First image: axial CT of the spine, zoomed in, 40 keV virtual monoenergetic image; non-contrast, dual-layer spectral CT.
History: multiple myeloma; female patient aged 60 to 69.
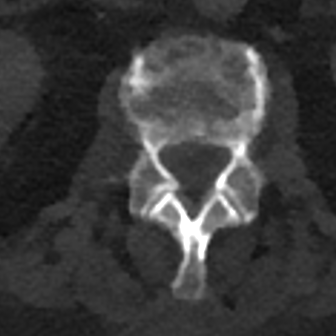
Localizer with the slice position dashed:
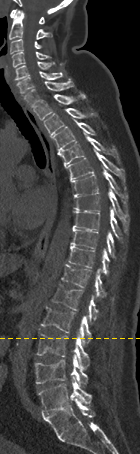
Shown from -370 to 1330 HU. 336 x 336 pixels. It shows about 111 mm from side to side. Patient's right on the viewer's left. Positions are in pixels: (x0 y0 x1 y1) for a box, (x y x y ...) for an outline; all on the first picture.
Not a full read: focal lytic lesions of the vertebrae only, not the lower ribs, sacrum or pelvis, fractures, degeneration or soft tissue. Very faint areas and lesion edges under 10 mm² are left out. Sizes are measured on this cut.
Levels in the slice: L1 and L2.
The vertebra's cross-section is at (124 38 266 220).
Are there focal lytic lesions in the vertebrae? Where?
No focal lytic lesion is marked on this image.